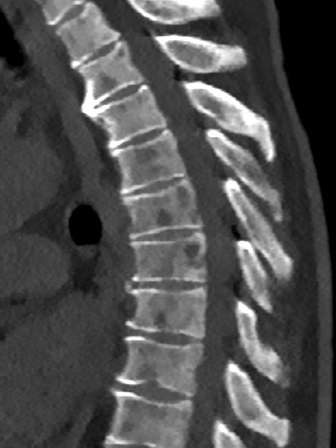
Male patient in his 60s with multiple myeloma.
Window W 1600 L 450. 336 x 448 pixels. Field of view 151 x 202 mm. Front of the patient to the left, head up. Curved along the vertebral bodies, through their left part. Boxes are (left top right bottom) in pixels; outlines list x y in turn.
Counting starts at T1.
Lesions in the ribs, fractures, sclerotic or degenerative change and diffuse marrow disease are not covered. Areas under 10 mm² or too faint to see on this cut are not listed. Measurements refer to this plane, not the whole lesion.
Sagittal reconstruction of a spine CT, virtual monoenergetic reconstruction at 40 keV; low-dose, no contrast.
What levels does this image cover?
Vertebrae in view: T1 to T10.
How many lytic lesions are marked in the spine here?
Ten lytic lesions.
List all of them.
7 mm lytic lesion, at (101 76 115 89).
10 mm lytic lesion, at (134 149 156 161).
8 mm lytic lesion, at (156 209 171 225).
10 mm lytic lesion, at (177 187 194 206).
12 mm lytic lesion, at (151 258 173 277).
13 mm lytic lesion, at (176 242 198 264).
10 mm lytic lesion, at (153 311 170 329).
10 mm lytic lesion, at (136 360 157 379).
8 mm lytic lesion, at (138 346 155 354).
8 mm lytic lesion, at (120 422 133 434).